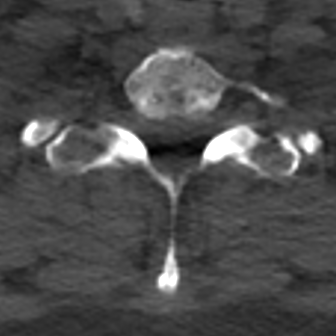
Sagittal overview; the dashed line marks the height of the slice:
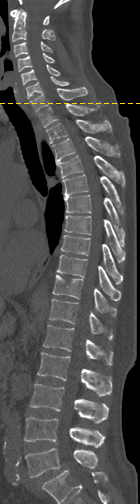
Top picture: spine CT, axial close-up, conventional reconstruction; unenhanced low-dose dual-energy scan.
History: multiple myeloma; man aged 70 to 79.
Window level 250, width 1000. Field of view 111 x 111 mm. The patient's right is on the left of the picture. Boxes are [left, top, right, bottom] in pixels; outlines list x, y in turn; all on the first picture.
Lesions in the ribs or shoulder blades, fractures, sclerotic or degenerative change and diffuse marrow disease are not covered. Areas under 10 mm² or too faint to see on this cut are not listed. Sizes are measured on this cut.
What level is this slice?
Levels in the slice: C7 and T1.
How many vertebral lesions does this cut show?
No lytic lesion is recorded on this cut.